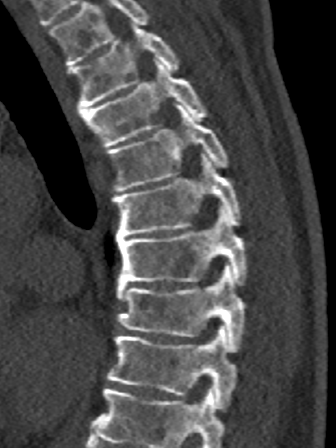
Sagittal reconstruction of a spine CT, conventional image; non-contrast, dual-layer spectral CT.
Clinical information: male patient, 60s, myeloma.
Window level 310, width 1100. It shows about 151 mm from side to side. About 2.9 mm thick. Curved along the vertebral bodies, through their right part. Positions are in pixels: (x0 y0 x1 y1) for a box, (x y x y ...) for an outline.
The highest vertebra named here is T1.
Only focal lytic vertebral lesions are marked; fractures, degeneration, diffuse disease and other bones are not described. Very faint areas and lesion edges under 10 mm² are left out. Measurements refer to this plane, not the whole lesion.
Vertebrae in view: T1 to T10.
Lesions:
- Partly shown osteolytic lesion, at (41 0 53 20).
- 13 x 8 mm osteolytic lesion, outline (80 29 89 29 96 33 97 36 91 38 89 46 83 49 84 52 82 55 77 55 77 50 81 48 79 36 77 34).
- 8 x 5 mm osteolytic lesion, at (95 74 111 84).
- 5 x 4 mm osteolytic lesion, at (125 74 134 83).
- 6 x 5 mm osteolytic lesion, at (117 123 130 134).
- 5 x 4 mm osteolytic lesion, at (134 118 143 127).
- 8 x 5 mm osteolytic lesion, at (149 114 165 124).
- 10 x 7 mm osteolytic lesion, at (117 156 133 176).
- 10 x 6 mm osteolytic lesion, at (164 190 177 207).
- 16 x 8 mm osteolytic lesion, at (171 246 193 277).
- 14 x 10 mm osteolytic lesion, at (138 294 165 317).
- 8 x 4 mm osteolytic lesion, at (118 364 130 378).
- 5 x 3 mm osteolytic lesion, at (170 360 178 367).
- 19 x 11 mm osteolytic lesion, outline (138 404 150 405 158 409 155 414 150 416 153 419 164 420 163 428 165 431 162 439 152 439 155 436 155 430 158 428 156 425 142 426 137 419 138 413 141 410 146 409 145 407 137 406).